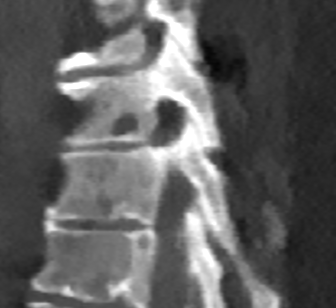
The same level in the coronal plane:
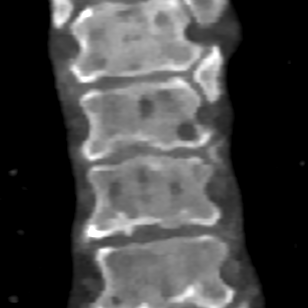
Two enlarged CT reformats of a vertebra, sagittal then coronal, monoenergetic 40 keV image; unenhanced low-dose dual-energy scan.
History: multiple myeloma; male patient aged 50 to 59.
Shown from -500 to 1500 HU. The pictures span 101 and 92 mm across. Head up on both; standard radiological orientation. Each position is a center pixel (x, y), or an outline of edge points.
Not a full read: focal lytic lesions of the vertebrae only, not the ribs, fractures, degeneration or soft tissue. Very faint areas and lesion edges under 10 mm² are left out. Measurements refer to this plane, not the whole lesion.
Region: thoracic spine.
The pictures are centered on T6. Also in view: T5, T7 and T8.
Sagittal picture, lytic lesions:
9 x 6 mm osteolytic lesion, at center (124, 124). Osteolytic lesion, 6 x 4 mm, at center (104, 204).
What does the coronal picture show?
7 x 6 mm osteolytic lesion, at center (186, 129). 5 x 4 mm osteolytic lesion, at center (115, 189). 5 x 3 mm osteolytic lesion, at center (175, 189).
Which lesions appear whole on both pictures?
The lesion at center (124, 124) (sagittal) is the one at center (186, 129) (coronal): 8 mm front to back, 6 mm side to side, 7 mm tall.